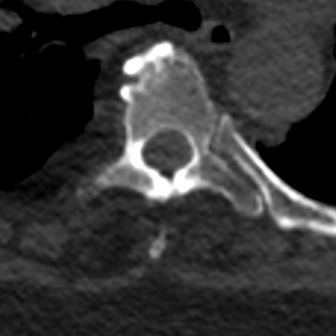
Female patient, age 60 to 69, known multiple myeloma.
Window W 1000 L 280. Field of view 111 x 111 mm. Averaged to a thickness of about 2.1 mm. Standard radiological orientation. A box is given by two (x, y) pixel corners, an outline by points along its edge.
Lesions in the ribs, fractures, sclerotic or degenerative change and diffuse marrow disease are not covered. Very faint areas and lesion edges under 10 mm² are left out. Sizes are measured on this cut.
Spine CT, axial close-up, conventional image; non-contrast, dual-layer spectral CT.
The slice lies in the thoracic spine.
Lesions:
No lytic lesion is recorded on this cut.